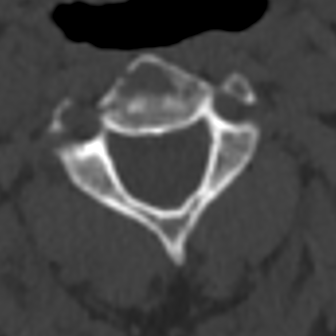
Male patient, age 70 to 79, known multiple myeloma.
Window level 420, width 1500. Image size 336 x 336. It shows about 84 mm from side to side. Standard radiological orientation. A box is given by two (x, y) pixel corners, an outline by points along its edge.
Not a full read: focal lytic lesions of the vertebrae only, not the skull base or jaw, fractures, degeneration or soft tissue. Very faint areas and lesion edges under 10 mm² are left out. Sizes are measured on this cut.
Axial CT slice, enlarged on the vertebra, conventional reconstruction; low-dose, no contrast.
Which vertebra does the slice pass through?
Level: C2.
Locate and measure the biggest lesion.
11 x 7 mm focal lytic lesion, at (127, 64)-(169, 92).